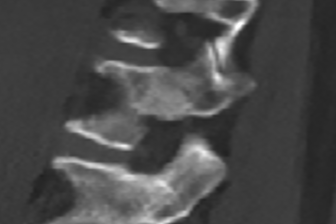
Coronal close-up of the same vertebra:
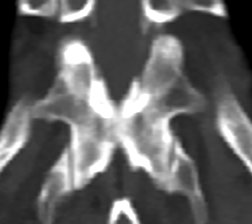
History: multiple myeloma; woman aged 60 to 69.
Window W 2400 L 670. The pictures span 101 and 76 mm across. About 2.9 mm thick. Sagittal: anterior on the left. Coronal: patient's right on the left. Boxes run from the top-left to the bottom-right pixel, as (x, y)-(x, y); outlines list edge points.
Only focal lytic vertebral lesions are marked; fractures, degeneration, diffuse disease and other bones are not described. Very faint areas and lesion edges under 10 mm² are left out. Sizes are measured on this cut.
Sagittal and coronal CT close-ups of one vertebra, virtual monoenergetic reconstruction at 40 keV; unenhanced low-dose dual-energy scan.
The pictures show the thoracic and lumbar spine.
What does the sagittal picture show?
| Finding | Size | Location |
|---|---|---|
| focal osteolytic lesion | 6 x 5 mm | (199, 91)-(219, 107) |
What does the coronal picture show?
| Finding | Size | Location |
|---|---|---|
| focal osteolytic lesion | 6 x 5 mm | (169, 88)-(184, 105) |
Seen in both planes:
The lesion at (199, 91)-(219, 107) (sagittal) is the one at (169, 88)-(184, 105) (coronal): 6 mm front to back, 5 mm side to side, 5 mm tall.